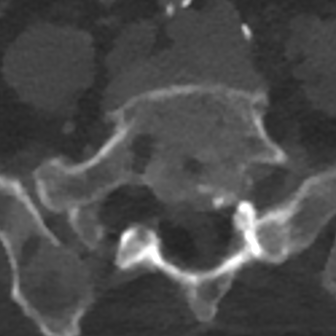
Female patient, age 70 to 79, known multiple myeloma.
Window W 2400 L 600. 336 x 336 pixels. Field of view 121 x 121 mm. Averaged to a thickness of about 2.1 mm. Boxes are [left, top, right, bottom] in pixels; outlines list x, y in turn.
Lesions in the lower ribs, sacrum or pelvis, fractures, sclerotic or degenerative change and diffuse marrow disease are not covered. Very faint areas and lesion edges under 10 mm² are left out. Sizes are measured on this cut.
Transverse CT image centered on the spine, monoenergetic 40 keV image; unenhanced low-dose dual-energy scan.
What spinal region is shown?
Region: lumbar spine.
Vertebra: [35, 85, 284, 211].
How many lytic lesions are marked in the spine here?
Two focal lytic lesions.
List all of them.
- 1.4 x 0.8 cm focal lytic lesion, outline [142, 135, 152, 137, 152, 151, 144, 167, 141, 170, 135, 170, 132, 167, 135, 156, 130, 147, 135, 137].
- 0.7 x 0.5 cm focal lytic lesion, at [186, 158, 203, 173].